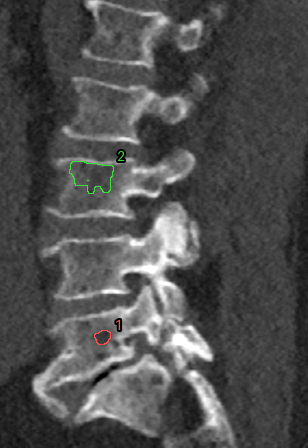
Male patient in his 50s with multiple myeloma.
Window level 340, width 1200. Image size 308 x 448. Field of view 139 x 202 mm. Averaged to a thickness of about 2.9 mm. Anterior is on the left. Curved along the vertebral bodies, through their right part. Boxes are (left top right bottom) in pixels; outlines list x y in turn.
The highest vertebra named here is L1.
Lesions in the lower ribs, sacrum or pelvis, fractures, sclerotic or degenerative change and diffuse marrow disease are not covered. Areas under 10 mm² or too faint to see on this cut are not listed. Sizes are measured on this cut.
Spine CT, sagittal reformat, standard (polyenergetic) image; unenhanced low-dose dual-energy scan.
Levels shown: L1 to L5.
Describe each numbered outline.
1. Focal osteolytic lesion, 7 mm, at (95 331 109 343).
2. Focal osteolytic lesion, 21 mm, outline (73 162 111 166 109 189 104 191 100 185 95 185 92 192 89 192 87 184 76 184 75 178 70 172).